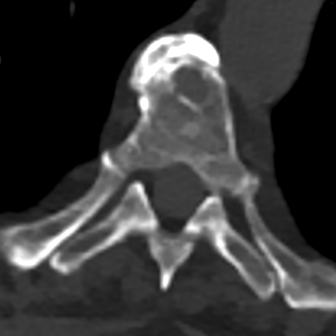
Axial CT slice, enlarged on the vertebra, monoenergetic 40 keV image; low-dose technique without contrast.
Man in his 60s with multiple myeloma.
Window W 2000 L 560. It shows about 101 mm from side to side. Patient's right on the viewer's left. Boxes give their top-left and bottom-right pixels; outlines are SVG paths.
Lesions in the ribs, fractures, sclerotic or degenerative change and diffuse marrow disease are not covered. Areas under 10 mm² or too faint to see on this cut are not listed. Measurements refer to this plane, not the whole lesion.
The slice lies in the thoracic spine.
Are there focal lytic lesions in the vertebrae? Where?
[{"label": "osteolytic lesion", "size": "16 mm", "location": "x1=177 y1=67 x2=221 y2=102"}]